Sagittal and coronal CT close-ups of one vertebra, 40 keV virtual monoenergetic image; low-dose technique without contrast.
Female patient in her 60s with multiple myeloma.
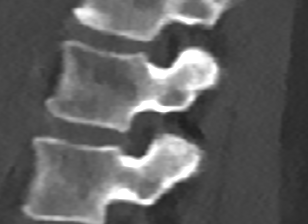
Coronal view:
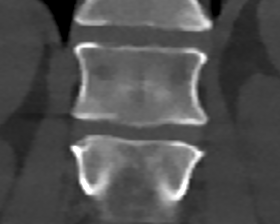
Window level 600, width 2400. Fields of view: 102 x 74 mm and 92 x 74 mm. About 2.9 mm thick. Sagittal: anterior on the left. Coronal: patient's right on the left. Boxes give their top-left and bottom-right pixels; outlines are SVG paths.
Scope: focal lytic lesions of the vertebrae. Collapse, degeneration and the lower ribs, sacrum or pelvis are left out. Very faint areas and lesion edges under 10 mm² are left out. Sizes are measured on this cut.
Thoracic and lumbar spine.
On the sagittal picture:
Focal osteolytic lesion, 17 by 9 mm, outline M102 61L115 63V75L123 74L130 84L135 85L134 96L113 89L105 81L98 83L92 79L95 64Z.
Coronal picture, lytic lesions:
- Focal osteolytic lesion, 9 by 5 mm, at x1=171 y1=57 x2=188 y2=84.
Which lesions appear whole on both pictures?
Sagittal x1=92 y1=61 x2=135 y2=96 matches coronal x1=171 y1=57 x2=188 y2=84; AP 14 mm, transverse 6 mm, craniocaudal 12 mm.